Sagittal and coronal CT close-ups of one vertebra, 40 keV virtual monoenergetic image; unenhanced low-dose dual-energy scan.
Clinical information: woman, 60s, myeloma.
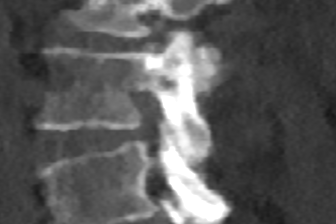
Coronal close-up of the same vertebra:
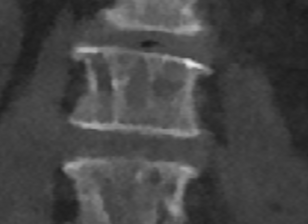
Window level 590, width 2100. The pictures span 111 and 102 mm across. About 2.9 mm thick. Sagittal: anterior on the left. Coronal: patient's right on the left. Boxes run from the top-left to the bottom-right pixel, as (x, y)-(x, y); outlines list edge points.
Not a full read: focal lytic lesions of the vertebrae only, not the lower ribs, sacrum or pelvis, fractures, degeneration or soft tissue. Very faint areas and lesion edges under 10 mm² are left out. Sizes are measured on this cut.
Region: lumbar spine.
Centered on L3. Also in view: L2 and L4.
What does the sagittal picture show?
- Focal osteolytic lesion, 17 by 11 mm, at (51, 53)-(94, 99).
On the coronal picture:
Focal osteolytic lesion, 16 by 6 mm, at (91, 53)-(112, 101).
Focal osteolytic lesion, 20 by 16 mm, outline (140, 57) (146, 62) (146, 71) (151, 81) (159, 76) (173, 82) (180, 81) (182, 85) (168, 99) (160, 99) (151, 91) (146, 97) (146, 105) (143, 108) (133, 108) (127, 105) (124, 88) (130, 78) (129, 71).
Focal osteolytic lesion, partly visible, seen as 2 separate areas, (101, 178)-(140, 223) and (147, 171)-(173, 193).
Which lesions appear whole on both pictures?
Sagittal (51, 53)-(94, 99) matches coronal (91, 53)-(112, 101); AP 14 mm, transverse 7 mm, craniocaudal 16 mm.